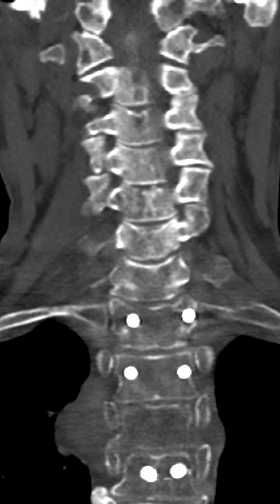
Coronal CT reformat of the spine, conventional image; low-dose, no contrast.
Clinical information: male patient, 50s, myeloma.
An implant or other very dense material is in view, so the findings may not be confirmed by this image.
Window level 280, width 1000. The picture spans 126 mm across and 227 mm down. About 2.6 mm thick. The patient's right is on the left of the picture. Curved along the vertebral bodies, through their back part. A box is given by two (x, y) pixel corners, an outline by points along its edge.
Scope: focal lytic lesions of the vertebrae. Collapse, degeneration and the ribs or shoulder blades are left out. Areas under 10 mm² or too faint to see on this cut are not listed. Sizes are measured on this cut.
The image shows C1 to T4.
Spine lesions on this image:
No focal lytic lesion is marked on this image.